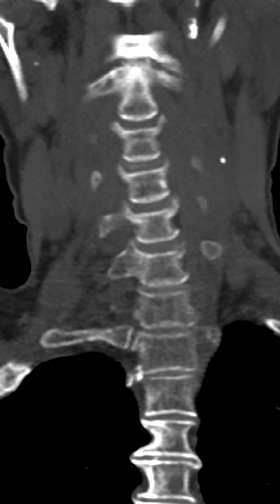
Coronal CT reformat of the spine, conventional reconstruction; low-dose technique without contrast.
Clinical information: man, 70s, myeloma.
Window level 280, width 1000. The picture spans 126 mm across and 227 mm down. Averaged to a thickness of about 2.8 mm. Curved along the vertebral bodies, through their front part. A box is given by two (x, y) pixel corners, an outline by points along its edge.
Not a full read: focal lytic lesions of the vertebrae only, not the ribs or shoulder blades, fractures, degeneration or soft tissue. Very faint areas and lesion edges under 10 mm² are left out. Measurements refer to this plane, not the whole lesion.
The image shows C1 to T4.
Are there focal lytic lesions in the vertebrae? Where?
Osteolytic lesion, 4 x 4 mm, at (134, 83)-(142, 91).